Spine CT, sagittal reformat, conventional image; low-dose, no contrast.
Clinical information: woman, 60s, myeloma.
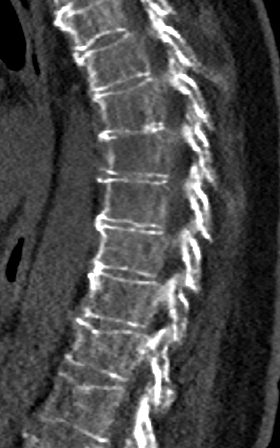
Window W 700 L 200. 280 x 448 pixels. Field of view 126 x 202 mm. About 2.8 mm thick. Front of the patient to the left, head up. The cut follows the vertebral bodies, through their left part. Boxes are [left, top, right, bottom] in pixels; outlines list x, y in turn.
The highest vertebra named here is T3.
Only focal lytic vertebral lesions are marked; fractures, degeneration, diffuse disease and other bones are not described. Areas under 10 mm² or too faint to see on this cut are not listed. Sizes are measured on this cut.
Vertebrae in view: T3 to L1.
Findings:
[{"label": "osteolytic lesion", "size": "12 by 10 mm", "location": "outline [78, 15, 84, 17, 90, 15, 94, 17, 99, 25, 99, 30, 89, 37, 84, 37, 79, 33, 75, 25, 75, 17]"},
{"label": "osteolytic lesion", "size": "20 by 14 mm", "location": "outline [130, 136, 143, 136, 143, 152, 135, 159, 133, 169, 114, 169, 115, 155, 113, 153, 113, 144, 117, 139]"},
{"label": "osteolytic lesion", "size": "4 by 3 mm", "location": "[143, 244, 150, 252]"},
{"label": "osteolytic lesion", "size": "9 by 4 mm", "location": "[96, 287, 108, 305]"}]